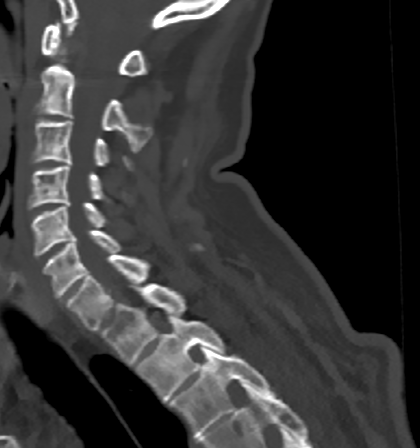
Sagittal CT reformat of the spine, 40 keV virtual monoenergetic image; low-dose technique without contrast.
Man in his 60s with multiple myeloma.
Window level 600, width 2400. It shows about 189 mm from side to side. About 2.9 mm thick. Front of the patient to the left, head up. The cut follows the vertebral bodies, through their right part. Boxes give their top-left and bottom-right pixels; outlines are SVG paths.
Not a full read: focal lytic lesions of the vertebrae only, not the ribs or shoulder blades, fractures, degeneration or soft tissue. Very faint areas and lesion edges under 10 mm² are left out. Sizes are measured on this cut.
Levels shown: C1 to T5.
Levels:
C1: x1=42 y1=25 x2=145 y2=75; C2: x1=40 y1=65 x2=145 y2=151; C3: x1=35 y1=121 x2=106 y2=166; C4: x1=31 y1=165 x2=99 y2=205; C5: x1=31 y1=203 x2=104 y2=255; C6: x1=44 y1=230 x2=119 y2=295; C7: x1=68 y1=254 x2=147 y2=330; T1: x1=103 y1=283 x2=184 y2=364; T2: x1=135 y1=317 x2=223 y2=400; T3: x1=170 y1=348 x2=271 y2=436; T4: x1=199 y1=388 x2=306 y2=447; T5: x1=283 y1=432 x2=309 y2=447
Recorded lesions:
7 x 3 mm focal osteolytic lesion, at x1=40 y1=175 x2=53 y2=182. Focal osteolytic lesion, 16 x 7 mm, at x1=107 y1=312 x2=134 y2=337. Focal osteolytic lesion, 8 x 4 mm, at x1=233 y1=421 x2=242 y2=435.
In all, three focal osteolytic lesions on this image. The largest measures 16 x 7 mm.